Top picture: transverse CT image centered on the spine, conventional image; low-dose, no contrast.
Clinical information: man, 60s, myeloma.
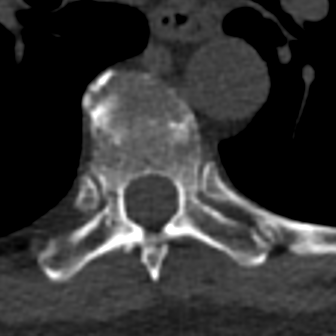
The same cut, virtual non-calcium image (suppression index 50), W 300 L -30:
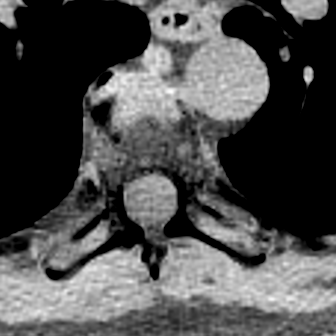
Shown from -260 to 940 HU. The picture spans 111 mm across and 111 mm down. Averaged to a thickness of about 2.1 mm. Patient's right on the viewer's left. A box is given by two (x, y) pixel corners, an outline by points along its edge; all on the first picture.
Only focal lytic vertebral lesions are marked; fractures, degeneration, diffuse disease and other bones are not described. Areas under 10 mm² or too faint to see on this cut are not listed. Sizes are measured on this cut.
The slice lies in the thoracic spine.
Levels in the slice: T6 and T7.
Recorded lesions:
No lytic lesion was outlined on this cut.